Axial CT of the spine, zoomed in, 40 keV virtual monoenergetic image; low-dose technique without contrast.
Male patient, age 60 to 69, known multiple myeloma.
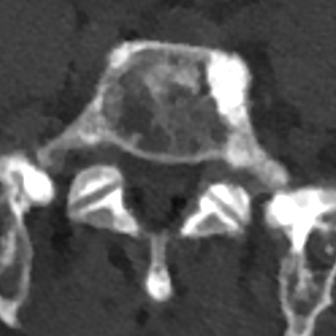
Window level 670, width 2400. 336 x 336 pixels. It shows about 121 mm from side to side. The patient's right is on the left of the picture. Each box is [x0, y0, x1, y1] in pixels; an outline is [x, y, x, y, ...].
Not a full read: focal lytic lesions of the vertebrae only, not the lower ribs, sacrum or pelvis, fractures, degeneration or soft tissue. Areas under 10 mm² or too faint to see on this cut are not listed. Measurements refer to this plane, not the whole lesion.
Region: lumbar spine.
Level: L5.
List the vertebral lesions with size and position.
| Finding | Size | Location |
|---|---|---|
| lytic lesion | 25 x 14 mm | in 3 parts (size of the first), outline [128, 93, 139, 100, 142, 95, 144, 96, 140, 104, 153, 115, 151, 126, 159, 126, 169, 136, 166, 151, 139, 148, 138, 142, 142, 136, 138, 132, 125, 132, 122, 127, 117, 126, 124, 112, 124, 97], [119, 65, 142, 89] and outline [201, 77, 202, 82, 207, 85, 206, 94, 198, 97, 177, 97, 174, 102, 168, 99, 168, 93, 174, 90, 182, 90, 195, 95, 200, 88] |
| lytic lesion | 8 x 6 mm | [211, 120, 226, 140] |